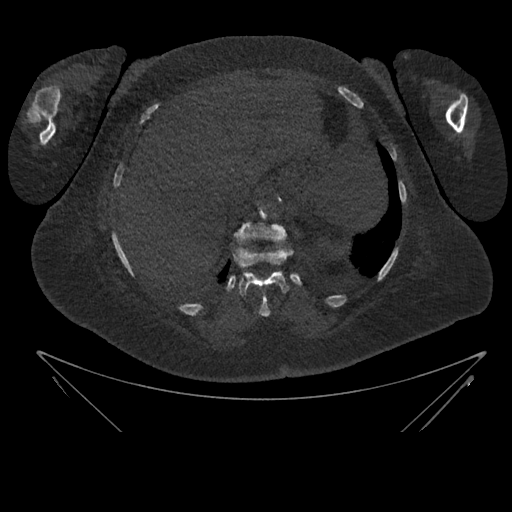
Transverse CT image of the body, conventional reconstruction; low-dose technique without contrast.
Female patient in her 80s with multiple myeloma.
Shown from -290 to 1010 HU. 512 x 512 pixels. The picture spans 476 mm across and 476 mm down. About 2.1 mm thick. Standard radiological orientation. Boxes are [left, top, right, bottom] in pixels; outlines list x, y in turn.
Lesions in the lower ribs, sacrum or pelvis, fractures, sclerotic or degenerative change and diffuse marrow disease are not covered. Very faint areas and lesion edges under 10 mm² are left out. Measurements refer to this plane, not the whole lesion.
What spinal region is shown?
Region: thoracic and lumbar spine.
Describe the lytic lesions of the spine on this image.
No lytic lesion is recorded on this cut.